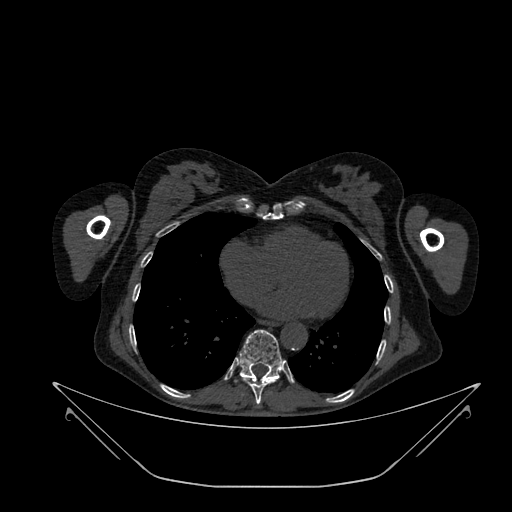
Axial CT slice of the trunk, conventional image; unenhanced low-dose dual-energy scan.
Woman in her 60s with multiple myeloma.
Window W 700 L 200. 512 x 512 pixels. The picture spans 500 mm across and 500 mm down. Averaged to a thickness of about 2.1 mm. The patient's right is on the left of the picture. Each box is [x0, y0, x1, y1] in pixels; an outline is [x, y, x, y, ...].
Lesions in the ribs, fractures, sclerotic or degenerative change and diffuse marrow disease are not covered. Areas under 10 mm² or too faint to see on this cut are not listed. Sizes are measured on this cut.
The slice lies in the thoracic spine.
Levels in the slice: T9 and T10.
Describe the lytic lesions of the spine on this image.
- Lytic lesion, 5 x 3 mm, at [244, 354, 247, 358].
- Lytic lesion, 6 x 4 mm, at [248, 342, 252, 346].
- Lytic lesion, 8 x 5 mm, at [256, 335, 260, 342].
- Lytic lesion, 12 x 10 mm, seen as 2 separate areas, of which the first was measured, [266, 354, 277, 364] and [266, 347, 271, 353].